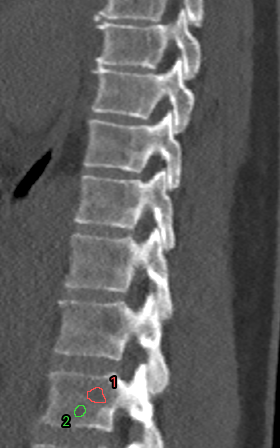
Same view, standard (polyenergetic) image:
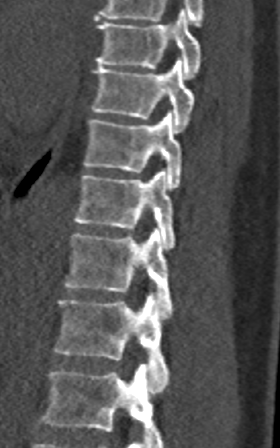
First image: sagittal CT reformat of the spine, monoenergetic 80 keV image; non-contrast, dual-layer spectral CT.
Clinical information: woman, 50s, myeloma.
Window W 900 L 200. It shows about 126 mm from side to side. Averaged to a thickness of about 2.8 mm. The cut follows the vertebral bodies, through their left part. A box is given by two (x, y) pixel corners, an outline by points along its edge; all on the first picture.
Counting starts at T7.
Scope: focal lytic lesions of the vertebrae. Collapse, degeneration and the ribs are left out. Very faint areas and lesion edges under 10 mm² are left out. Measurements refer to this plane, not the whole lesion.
The image shows T7 to L3.
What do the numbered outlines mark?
1. Lytic lesion, 8 mm, at (88, 388)-(104, 401).
2. 5 mm lytic lesion, at (75, 406)-(84, 415).